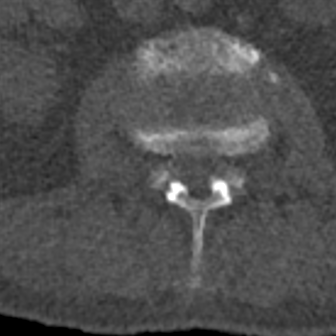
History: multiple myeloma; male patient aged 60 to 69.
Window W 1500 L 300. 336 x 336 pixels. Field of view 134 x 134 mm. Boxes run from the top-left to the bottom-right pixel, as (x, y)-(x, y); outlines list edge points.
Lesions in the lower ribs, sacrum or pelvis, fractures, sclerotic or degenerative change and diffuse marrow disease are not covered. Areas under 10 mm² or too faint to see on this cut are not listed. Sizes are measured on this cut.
Axial CT of the spine, zoomed in, conventional image; unenhanced low-dose dual-energy scan.
Lumbar spine.
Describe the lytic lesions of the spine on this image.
No lytic lesion is recorded on this cut.